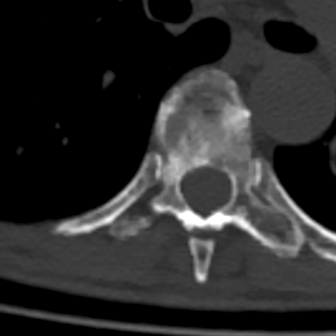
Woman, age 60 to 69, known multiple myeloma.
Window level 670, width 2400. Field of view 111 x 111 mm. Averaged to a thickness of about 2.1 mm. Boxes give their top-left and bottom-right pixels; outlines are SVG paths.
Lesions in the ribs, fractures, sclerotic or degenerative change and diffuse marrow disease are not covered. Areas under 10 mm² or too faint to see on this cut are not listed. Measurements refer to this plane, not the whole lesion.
Axial CT of the spine, zoomed in, monoenergetic 40 keV image; non-contrast, dual-layer spectral CT.
The slice lies in the thoracic spine.
The vertebra's cross-section is at x1=116 y1=105 x2=300 y2=255.
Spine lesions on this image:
No focal lytic lesion is marked on this image.